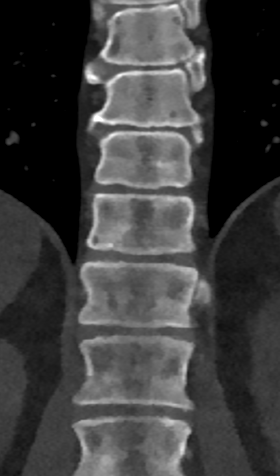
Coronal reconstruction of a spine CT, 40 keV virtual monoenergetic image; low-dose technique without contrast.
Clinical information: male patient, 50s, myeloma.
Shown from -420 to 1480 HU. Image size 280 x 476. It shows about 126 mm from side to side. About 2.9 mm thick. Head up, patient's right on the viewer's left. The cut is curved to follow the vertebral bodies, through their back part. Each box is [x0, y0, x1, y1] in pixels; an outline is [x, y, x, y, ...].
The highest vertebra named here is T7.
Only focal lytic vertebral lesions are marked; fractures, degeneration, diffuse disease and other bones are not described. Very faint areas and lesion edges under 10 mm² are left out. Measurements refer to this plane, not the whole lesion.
The image shows T7 to L2.
Vertebrae:
T7: [102, 0, 170, 3]; T8: [100, 4, 194, 64]; T9: [91, 69, 197, 126]; T10: [96, 131, 192, 187]; T11: [87, 194, 195, 254]; T12: [78, 262, 197, 326]; L1: [72, 336, 194, 408]; L2: [74, 417, 190, 475]
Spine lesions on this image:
9 by 5 mm focal osteolytic lesion, at [109, 35, 119, 54]. 8 by 4 mm focal osteolytic lesion, at [108, 294, 116, 309].
Summary: two focal osteolytic lesions. The largest measures 9 by 5 mm.